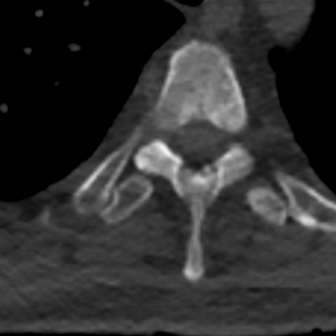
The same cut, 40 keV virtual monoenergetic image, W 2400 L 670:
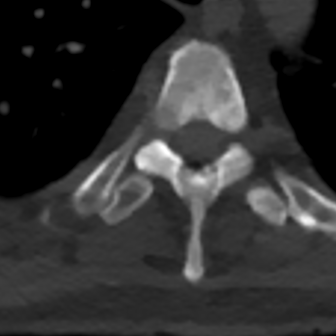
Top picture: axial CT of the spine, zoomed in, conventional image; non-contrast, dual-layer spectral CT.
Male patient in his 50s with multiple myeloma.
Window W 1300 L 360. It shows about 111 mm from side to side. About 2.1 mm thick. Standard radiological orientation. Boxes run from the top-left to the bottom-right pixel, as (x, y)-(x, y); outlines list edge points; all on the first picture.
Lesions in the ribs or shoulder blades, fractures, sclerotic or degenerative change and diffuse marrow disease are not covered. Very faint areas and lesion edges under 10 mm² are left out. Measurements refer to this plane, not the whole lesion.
Region: thoracic spine.
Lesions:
No focal lytic lesion is marked on this image.